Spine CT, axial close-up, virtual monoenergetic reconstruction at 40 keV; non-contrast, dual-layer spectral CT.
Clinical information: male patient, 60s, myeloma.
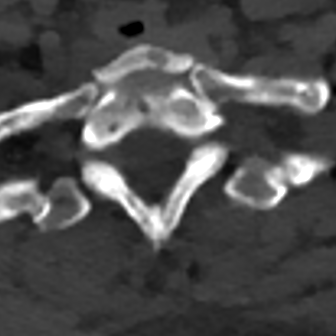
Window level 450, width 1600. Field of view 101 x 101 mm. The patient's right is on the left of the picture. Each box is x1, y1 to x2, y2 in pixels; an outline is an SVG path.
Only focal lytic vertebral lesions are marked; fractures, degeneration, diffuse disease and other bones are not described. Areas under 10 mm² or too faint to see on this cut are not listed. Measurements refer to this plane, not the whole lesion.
Region: cervical and thoracic spine.
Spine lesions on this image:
Lytic lesion, 6 x 5 mm, at x1=147 y1=50 x2=166 y2=65.
Lytic lesion, 5 x 3 mm, at x1=137 y1=96 x2=146 y2=111.